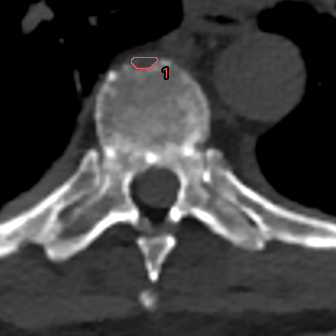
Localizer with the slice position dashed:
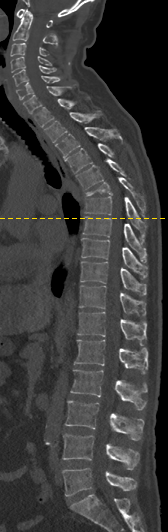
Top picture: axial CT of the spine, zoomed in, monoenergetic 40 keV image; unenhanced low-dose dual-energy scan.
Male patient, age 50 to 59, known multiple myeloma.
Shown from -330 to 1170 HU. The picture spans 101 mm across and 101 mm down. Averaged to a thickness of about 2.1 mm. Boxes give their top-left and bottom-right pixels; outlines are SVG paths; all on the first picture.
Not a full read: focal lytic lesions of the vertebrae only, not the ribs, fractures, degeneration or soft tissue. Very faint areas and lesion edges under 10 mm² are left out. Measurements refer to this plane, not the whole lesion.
The slice cuts parts of T7 and T8.
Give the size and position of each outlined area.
1. 7 x 3 mm osteolytic lesion, at x1=132 y1=58 x2=156 y2=67.